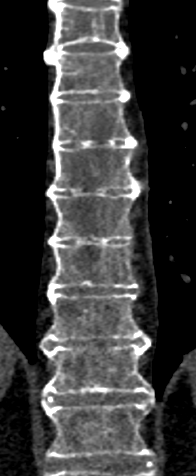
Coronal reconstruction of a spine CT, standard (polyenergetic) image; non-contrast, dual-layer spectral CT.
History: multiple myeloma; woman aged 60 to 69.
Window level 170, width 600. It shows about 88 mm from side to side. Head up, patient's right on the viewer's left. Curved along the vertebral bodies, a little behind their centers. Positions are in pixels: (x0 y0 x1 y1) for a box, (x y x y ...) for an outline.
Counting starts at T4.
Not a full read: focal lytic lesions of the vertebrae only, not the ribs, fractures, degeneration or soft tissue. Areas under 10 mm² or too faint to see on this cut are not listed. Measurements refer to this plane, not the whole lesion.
Levels shown: T4 to L1.
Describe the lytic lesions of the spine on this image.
| Finding | Size | Location |
|---|---|---|
| lytic lesion | 12 x 8 mm | seen as 2 separate areas, of which the first was measured, (75 13 94 35) and (104 12 114 38) |
| lytic lesion | 6 x 5 mm | seen as 2 separate areas, of which the first was measured, (63 78 75 89) and (77 75 85 81) |
| lytic lesion | 22 x 16 mm | seen as 2 separate areas, of which the first was measured, (67 149 106 190) and (65 197 101 234) |
| lytic lesion | 16 x 11 mm | (75 246 99 280) |
| lytic lesion | 11 x 9 mm | (58 301 80 320) |